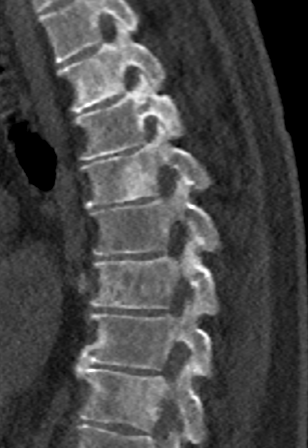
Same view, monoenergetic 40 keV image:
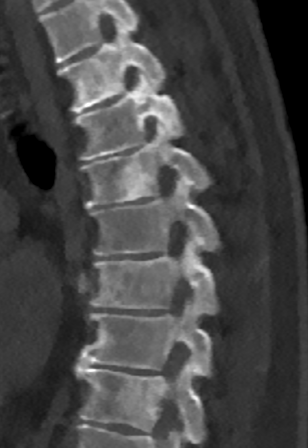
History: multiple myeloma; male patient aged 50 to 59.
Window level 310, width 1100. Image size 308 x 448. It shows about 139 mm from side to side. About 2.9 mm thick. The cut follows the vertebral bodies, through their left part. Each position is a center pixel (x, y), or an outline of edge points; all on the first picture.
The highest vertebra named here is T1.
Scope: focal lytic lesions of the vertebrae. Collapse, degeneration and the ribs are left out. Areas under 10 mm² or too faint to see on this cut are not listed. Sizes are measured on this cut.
First image: spine CT, sagittal reformat, standard (polyenergetic) image; non-contrast, dual-layer spectral CT.
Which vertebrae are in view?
Levels shown: T1 to T10.
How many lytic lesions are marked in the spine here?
Two lytic lesions.
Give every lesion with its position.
Lytic lesion, 12 x 6 mm, at center (108, 172).
Lytic lesion, 5 x 3 mm, at center (112, 388).